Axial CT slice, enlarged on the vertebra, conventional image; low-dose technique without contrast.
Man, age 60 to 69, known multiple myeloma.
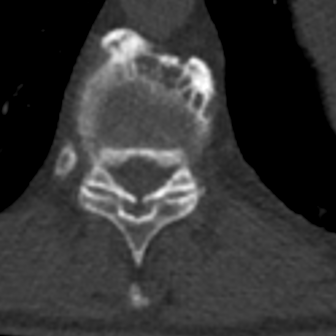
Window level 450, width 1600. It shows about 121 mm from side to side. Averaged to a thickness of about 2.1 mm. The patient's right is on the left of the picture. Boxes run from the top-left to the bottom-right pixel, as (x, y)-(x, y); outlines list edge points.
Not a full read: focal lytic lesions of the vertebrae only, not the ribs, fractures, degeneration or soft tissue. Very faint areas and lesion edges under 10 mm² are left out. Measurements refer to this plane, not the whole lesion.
Region: thoracic spine.
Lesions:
| Finding | Size | Location |
|---|---|---|
| focal osteolytic lesion | 0.7 x 0.5 cm | (163, 68)-(179, 87) |